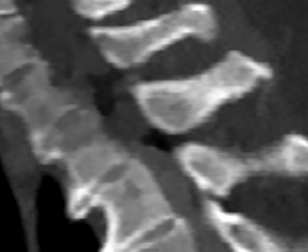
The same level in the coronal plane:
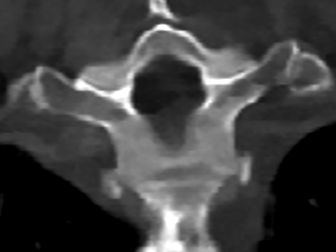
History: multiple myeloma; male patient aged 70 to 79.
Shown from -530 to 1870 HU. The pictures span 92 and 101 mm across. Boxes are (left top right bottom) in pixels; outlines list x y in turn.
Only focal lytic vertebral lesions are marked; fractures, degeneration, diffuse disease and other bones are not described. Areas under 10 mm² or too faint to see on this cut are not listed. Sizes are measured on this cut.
Spine CT, one level in sagittal and coronal reformats, 40 keV virtual monoenergetic image; low-dose technique without contrast.
Region: cervical and thoracic spine.
Centered on T1. Neighbors in view: C6, C7, T2 and T3.
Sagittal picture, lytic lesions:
No lytic lesion is recorded on this cut.
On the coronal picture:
No focal lytic lesion is marked on this image.